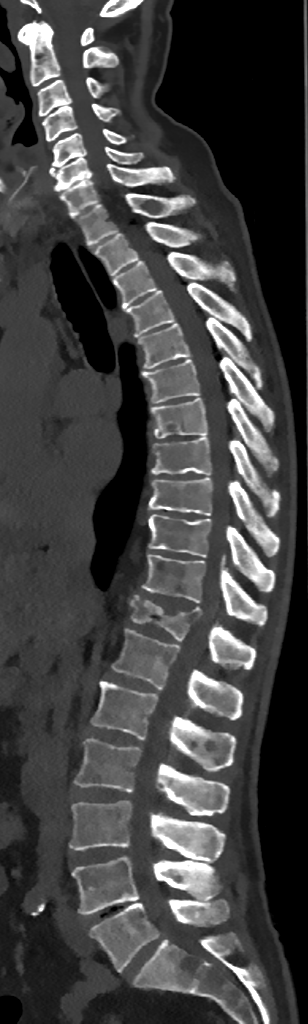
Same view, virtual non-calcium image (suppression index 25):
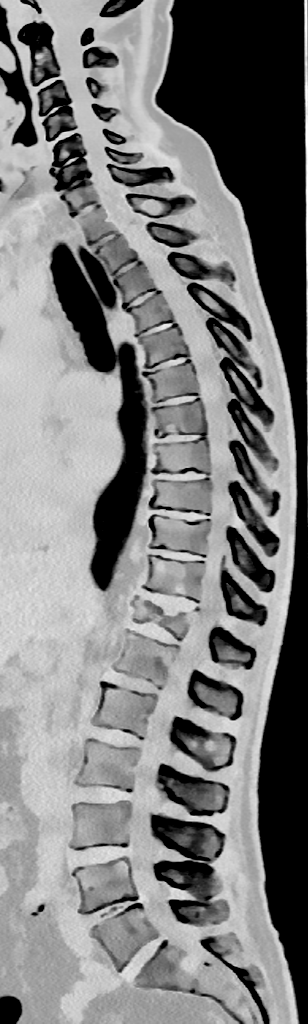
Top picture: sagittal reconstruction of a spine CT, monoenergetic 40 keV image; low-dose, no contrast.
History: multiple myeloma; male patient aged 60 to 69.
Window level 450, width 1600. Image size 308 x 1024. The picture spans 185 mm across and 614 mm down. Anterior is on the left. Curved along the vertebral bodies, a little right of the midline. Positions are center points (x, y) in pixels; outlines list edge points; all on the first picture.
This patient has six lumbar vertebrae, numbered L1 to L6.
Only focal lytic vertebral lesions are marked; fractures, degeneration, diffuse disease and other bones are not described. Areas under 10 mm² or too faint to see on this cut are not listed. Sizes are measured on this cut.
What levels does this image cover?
Levels shown: C1 to L6.
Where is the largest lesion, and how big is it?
10 x 8 mm osteolytic lesion, at center (74, 198).
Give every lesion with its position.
- 5 x 3 mm osteolytic lesion, at center (39, 56).
- 4 x 3 mm osteolytic lesion, at center (46, 94).
- 7 x 4 mm osteolytic lesion, at center (53, 120).
- 7 x 4 mm osteolytic lesion, at center (63, 155).
- 10 x 8 mm osteolytic lesion, at center (74, 198).
- 6 x 5 mm osteolytic lesion, in 2 parts (size of the first), center (170, 427) and center (182, 426).
- 6 x 5 mm osteolytic lesion, at center (160, 565).
- 8 x 5 mm osteolytic lesion, at center (179, 589).
- 6 x 5 mm osteolytic lesion, at center (96, 778).